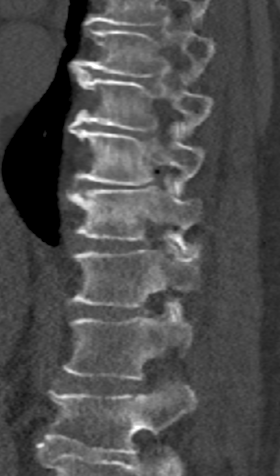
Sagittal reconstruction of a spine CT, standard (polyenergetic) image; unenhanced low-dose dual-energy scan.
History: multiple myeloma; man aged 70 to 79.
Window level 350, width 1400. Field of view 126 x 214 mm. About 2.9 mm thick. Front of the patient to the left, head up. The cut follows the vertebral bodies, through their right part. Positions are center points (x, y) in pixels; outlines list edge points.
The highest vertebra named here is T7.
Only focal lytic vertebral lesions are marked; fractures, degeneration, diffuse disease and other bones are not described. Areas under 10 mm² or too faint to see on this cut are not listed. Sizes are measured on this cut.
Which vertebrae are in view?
Vertebrae in view: T7 to L3.
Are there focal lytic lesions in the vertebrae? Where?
No focal lytic lesion is marked on this image.